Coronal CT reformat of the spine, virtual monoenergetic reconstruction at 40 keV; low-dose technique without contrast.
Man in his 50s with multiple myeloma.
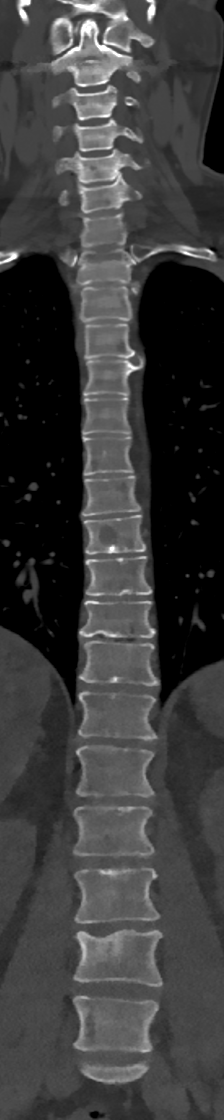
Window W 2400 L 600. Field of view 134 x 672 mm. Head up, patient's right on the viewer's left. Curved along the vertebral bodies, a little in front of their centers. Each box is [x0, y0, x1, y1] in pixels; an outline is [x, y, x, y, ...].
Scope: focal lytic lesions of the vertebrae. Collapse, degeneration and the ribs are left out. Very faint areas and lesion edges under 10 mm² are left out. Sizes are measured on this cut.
Levels shown: C1 to L5.
Vertebrae:
C1: [53, 14, 153, 53]; C2: [51, 19, 140, 86]; C3: [53, 85, 138, 119]; C4: [53, 119, 142, 151]; C5: [55, 149, 140, 183]; C6: [58, 176, 142, 212]; C7: [81, 215, 126, 247]; T1: [76, 245, 131, 284]; T2: [79, 286, 132, 321]; T3: [84, 324, 134, 357]; T4: [84, 360, 137, 395]; T5: [82, 398, 130, 433]; T6: [84, 437, 132, 475]; T7: [83, 476, 140, 515]; T8: [84, 515, 145, 553]; T9: [86, 556, 151, 595]; T10: [79, 602, 155, 636]; T11: [79, 642, 158, 685]; T12: [78, 692, 156, 739]; L1: [76, 746, 153, 795]; L2: [73, 807, 153, 855]; L3: [74, 868, 159, 922]; L4: [74, 931, 161, 985]; L5: [73, 996, 158, 1051]
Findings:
Lytic lesion, 10 mm, at [82, 56, 98, 60].
Lytic lesion, 22 mm, at [86, 245, 121, 260].
Lytic lesion, 7 mm, at [117, 341, 124, 351].
Lytic lesion, 6 mm, at [92, 461, 97, 470].
Lytic lesion, 13 mm, at [99, 525, 116, 545].
Lytic lesion, 5 mm, at [128, 540, 132, 547].
Lytic lesion, 8 mm, at [88, 1024, 93, 1036].